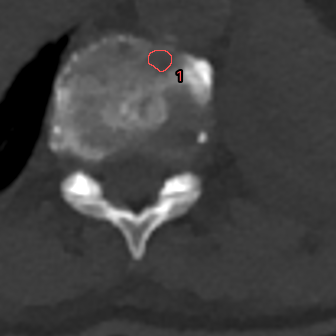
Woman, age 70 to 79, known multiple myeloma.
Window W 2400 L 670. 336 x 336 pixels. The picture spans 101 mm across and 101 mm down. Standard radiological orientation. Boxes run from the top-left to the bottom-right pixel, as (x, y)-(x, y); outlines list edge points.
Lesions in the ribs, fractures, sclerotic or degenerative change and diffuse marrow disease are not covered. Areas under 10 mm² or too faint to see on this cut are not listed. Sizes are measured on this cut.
Axial CT of the spine, zoomed in, monoenergetic 40 keV image; non-contrast, dual-layer spectral CT.
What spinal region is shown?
The slice lies in the thoracic spine.
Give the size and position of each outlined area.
1. 7 by 6 mm osteolytic lesion, at (149, 51)-(170, 70).